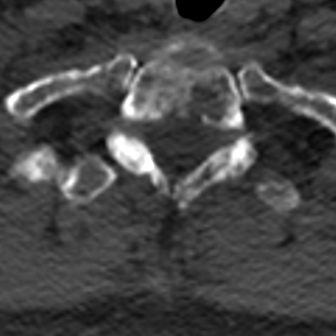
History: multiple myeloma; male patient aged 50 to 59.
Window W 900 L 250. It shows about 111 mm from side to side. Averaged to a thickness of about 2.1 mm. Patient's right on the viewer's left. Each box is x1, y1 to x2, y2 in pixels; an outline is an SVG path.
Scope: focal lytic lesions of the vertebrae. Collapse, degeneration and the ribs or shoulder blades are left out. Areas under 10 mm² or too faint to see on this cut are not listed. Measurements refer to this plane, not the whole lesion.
Transverse CT image centered on the spine, conventional image; low-dose technique without contrast.
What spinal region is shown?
Thoracic spine.
The vertebra's cross-section is at x1=106 y1=60 x2=253 y2=206.
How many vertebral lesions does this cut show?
Two focal lytic lesions.
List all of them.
- Focal lytic lesion, 16 x 12 mm, at x1=188 y1=77 x2=228 y2=120.
- Focal lytic lesion, 8 x 3 mm, at x1=193 y1=169 x2=211 y2=186.